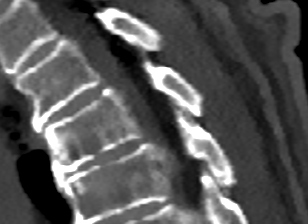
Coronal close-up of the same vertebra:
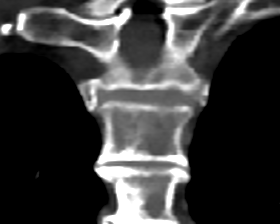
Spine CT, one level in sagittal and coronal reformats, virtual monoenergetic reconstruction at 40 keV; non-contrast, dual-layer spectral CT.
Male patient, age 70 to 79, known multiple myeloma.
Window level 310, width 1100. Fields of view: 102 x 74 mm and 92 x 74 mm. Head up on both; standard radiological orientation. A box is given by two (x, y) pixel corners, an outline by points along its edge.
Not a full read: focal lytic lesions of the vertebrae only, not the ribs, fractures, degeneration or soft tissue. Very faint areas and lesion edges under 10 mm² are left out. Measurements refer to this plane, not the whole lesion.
Region: thoracic spine.
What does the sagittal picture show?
0.9 x 0.5 cm focal lytic lesion, at (79, 131)-(99, 154).
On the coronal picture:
- 0.8 x 0.7 cm focal lytic lesion, at (148, 132)-(170, 154).
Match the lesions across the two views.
Sagittal (79, 131)-(99, 154) matches coronal (148, 132)-(170, 154); AP 7 mm, transverse 7 mm, craniocaudal 8 mm.